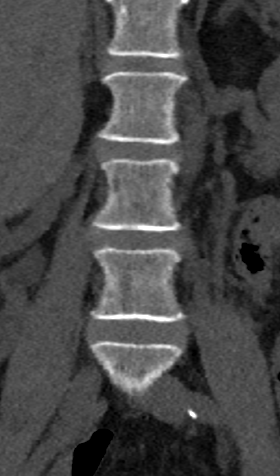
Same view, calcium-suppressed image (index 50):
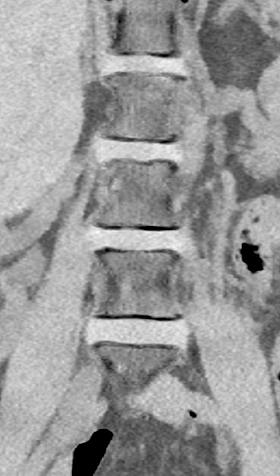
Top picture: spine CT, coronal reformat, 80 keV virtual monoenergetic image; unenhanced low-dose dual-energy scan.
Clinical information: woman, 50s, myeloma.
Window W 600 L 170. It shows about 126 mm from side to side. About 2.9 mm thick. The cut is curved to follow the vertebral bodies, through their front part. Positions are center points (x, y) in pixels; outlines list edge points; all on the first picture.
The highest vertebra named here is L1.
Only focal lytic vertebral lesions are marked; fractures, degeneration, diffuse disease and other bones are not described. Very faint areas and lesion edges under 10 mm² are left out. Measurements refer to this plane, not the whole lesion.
The image shows L1 to L5.
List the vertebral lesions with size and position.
Lytic lesion, 6 mm, at center (117, 184). Lytic lesion, 8 mm, at center (125, 283).
Total: two lytic lesions. Largest: 8 mm.